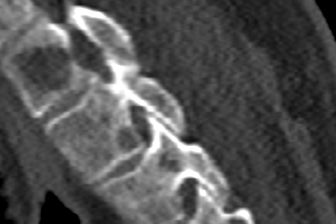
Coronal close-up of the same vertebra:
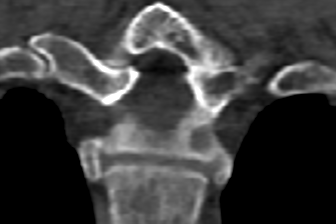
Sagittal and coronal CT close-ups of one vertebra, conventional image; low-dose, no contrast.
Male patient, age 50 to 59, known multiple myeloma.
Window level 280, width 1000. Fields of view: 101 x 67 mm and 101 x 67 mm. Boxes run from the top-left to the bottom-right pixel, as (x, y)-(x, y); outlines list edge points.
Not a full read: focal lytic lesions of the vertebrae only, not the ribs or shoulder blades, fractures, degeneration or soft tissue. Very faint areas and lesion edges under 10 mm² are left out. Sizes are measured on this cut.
Region: cervical and thoracic spine.
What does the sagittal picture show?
- Osteolytic lesion, 16 mm, at (17, 46)-(69, 93).
- Osteolytic lesion, 7 mm, at (119, 130)-(136, 148).
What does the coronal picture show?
Osteolytic lesion, 7 mm, at (176, 42)-(196, 55).
Osteolytic lesion, 7 mm, at (191, 129)-(208, 148).
Osteolytic lesion, 8 mm, at (214, 72)-(233, 92).
Osteolytic lesion, 8 mm, at (129, 190)-(153, 213).
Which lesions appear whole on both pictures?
The lesion at (119, 130)-(136, 148) (sagittal) is the one at (191, 129)-(208, 148) (coronal).